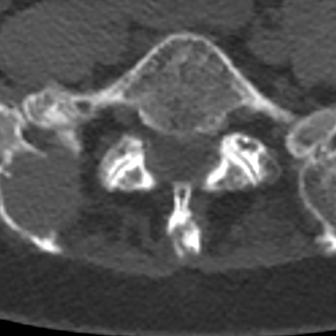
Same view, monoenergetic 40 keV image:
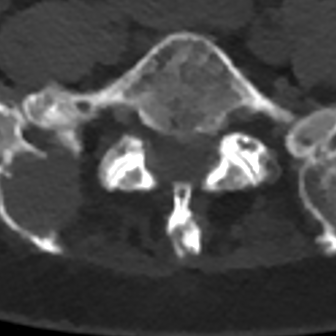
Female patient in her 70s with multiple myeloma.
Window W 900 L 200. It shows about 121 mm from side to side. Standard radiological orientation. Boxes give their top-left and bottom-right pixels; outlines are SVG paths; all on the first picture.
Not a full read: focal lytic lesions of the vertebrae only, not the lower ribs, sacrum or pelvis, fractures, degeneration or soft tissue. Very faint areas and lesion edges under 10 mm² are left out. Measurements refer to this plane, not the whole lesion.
Top picture: transverse CT image centered on the spine, 80 keV virtual monoenergetic image; low-dose technique without contrast.
The slice lies in the lumbar spine.
The slice passes through L5.
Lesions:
Lytic lesion, 10 x 5 mm, at x1=131 y1=73 x2=154 y2=91. Lytic lesion, 10 x 5 mm, at x1=155 y1=46 x2=173 y2=69.
Summary: two lytic lesions.